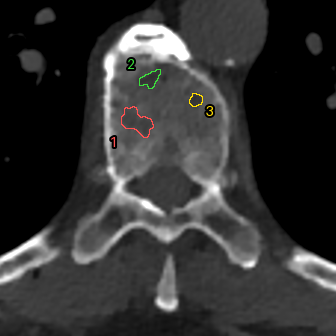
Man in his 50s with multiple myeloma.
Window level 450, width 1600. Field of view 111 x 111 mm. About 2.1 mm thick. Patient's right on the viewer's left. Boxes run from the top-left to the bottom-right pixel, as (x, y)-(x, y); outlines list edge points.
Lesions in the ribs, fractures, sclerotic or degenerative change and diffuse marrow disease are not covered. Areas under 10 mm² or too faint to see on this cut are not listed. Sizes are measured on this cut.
Axial CT of the spine, zoomed in, monoenergetic 40 keV image; low-dose technique without contrast.
Thoracic spine.
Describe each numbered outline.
1. Lytic lesion, 12 x 7 mm, outline (133, 107) (140, 118) (144, 117) (151, 122) (152, 126) (148, 129) (146, 136) (136, 128) (126, 127) (122, 123) (125, 109).
2. Lytic lesion, 8 x 4 mm, at (140, 70)-(159, 87).
3. Lytic lesion, 4 x 4 mm, at (190, 94)-(201, 105).